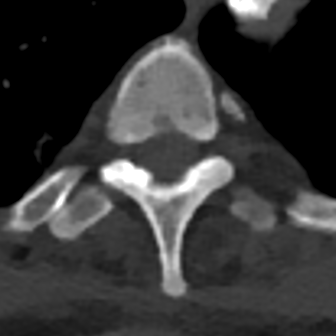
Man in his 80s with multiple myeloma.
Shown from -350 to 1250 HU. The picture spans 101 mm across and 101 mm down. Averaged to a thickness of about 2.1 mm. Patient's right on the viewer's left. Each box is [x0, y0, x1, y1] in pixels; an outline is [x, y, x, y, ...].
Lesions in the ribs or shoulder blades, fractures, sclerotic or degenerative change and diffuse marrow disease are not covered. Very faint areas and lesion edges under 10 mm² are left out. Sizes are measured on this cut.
Axial CT of the spine, zoomed in, virtual monoenergetic reconstruction at 40 keV; low-dose technique without contrast.
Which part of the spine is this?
Thoracic spine.
Vertebra: [106, 40, 234, 295].
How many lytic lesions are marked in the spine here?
No lytic lesion is recorded on this cut.